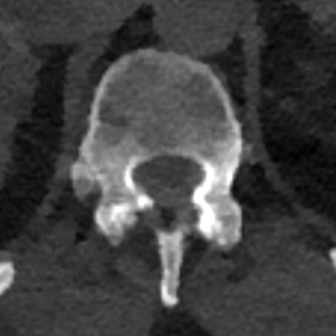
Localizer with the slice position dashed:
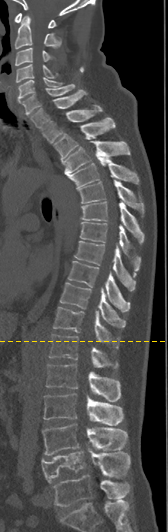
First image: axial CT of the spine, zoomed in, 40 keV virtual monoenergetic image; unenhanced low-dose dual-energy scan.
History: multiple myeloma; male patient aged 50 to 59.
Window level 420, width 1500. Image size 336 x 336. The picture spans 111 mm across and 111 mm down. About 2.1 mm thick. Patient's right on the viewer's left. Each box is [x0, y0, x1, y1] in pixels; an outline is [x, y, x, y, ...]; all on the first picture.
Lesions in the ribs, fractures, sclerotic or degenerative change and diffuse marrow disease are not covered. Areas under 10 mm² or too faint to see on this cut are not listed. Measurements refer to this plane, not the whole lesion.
Levels in the slice: T11 and T12.
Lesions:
| Finding | Size | Location |
|---|---|---|
| lytic lesion | 9 mm | [101, 117, 128, 125] |